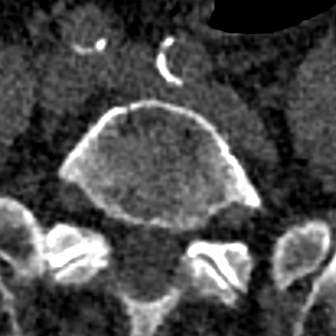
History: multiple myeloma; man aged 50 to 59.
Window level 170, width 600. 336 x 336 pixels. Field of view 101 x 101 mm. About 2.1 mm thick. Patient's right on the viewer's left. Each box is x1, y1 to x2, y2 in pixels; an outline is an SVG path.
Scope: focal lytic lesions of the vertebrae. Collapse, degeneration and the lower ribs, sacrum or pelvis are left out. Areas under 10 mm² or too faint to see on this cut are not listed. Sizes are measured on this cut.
Transverse CT image centered on the spine, standard (polyenergetic) image; low-dose technique without contrast.
Region: lumbar spine.
Level: L5.
Vertebra: x1=56 y1=101 x2=260 y2=303.
Recorded lesions:
12 x 7 mm focal lytic lesion, at x1=118 y1=110 x2=155 y2=135. Focal lytic lesion, 10 x 6 mm, outline M130 190V199L135 201L139 196L143 209L149 210L148 216L136 217L124 209L121 199L125 198Z.
Summary: two focal lytic lesions. The largest measures 12 x 7 mm.